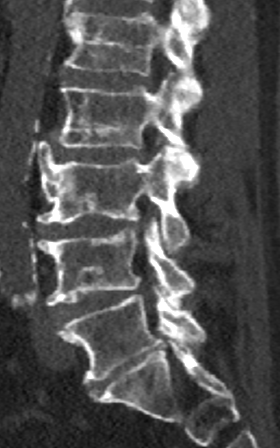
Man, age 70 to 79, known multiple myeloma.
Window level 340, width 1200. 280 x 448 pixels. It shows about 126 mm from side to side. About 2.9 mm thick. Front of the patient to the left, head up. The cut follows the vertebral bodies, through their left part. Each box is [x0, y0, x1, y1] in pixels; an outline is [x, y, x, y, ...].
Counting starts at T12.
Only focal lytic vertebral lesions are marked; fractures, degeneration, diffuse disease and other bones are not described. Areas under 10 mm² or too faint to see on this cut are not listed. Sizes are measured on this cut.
Sagittal reconstruction of a spine CT, conventional reconstruction; low-dose, no contrast.
Vertebrae in view: T12 to L5.
Levels:
T12: [67, 0, 208, 29]; L1: [64, 2, 201, 110]; L2: [57, 73, 197, 181]; L3: [38, 142, 188, 251]; L4: [38, 220, 195, 308]; L5: [59, 295, 206, 381]
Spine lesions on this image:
7 x 5 mm lytic lesion, at [77, 52, 91, 64]. 10 x 6 mm lytic lesion, at [70, 93, 82, 113]. Lytic lesion, 23 x 15 mm, at [62, 242, 112, 276].
Total: three lytic lesions. Largest: 23 x 15 mm.